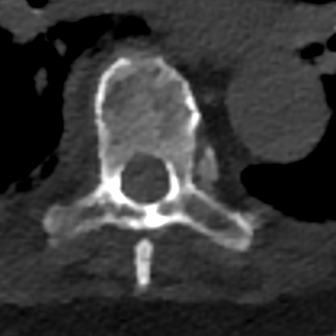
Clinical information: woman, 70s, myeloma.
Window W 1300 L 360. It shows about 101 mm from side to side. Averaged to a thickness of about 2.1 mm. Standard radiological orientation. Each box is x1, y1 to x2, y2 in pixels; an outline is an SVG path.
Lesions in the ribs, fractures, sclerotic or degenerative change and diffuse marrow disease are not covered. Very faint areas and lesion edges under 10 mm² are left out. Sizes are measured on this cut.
Spine CT, axial close-up, 40 keV virtual monoenergetic image; unenhanced low-dose dual-energy scan.
The slice lies in the thoracic spine.
The slice cuts parts of T6 and T7.
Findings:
- 1.3 x 0.7 cm osteolytic lesion, at x1=103 y1=76 x2=135 y2=112.